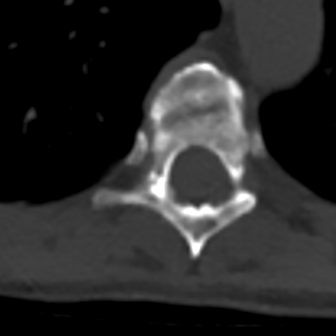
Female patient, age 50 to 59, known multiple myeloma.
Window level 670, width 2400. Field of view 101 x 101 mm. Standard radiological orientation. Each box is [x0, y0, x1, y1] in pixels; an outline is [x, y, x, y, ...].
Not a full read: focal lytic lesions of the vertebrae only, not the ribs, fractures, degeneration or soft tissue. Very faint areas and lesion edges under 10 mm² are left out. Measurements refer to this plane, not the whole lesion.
Axial CT of the spine, zoomed in, monoenergetic 40 keV image; low-dose, no contrast.
Region: thoracic spine.
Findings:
No lytic lesion is recorded on this cut.